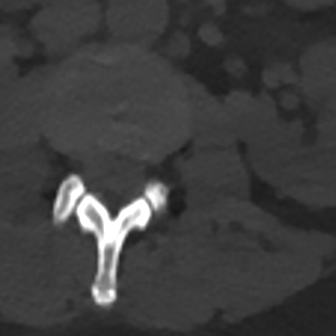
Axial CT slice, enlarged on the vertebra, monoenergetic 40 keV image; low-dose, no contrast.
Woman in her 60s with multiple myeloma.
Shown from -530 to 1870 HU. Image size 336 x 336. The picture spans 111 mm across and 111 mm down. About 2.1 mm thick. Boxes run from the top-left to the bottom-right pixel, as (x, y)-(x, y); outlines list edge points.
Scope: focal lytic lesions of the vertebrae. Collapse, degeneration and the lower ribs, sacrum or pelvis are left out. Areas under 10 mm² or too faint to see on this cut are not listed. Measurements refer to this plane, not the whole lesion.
Region: lumbar spine.
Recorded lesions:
No focal lytic lesion is marked on this image.